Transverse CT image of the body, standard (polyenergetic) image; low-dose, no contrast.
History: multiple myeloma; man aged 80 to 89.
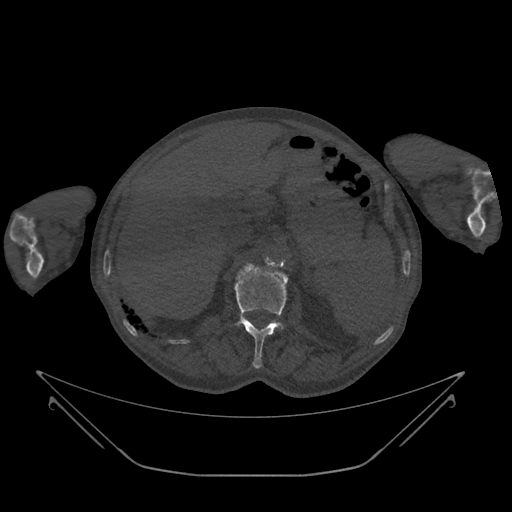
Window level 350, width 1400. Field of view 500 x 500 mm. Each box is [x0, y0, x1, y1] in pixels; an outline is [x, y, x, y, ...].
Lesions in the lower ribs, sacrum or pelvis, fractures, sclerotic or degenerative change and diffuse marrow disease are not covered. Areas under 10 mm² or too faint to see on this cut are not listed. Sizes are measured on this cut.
The slice lies in the lumbar spine.
Vertebra: [234, 264, 287, 367].
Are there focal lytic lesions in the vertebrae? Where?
No lytic lesion was outlined on this cut.